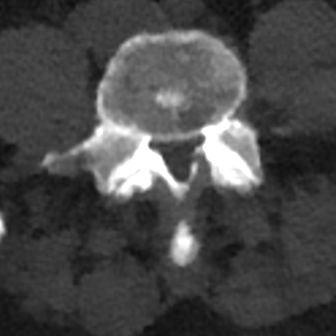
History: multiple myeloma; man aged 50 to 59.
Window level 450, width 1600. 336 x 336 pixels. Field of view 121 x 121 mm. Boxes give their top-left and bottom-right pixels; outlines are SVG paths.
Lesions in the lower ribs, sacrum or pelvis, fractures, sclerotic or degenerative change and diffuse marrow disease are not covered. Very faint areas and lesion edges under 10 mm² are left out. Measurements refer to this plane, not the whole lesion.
Transverse CT image centered on the spine, monoenergetic 40 keV image; low-dose, no contrast.
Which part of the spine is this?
The slice lies in the lumbar spine.
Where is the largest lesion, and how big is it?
Lytic lesion, 1.4 x 0.8 cm, at x1=177 y1=106 x2=213 y2=129.